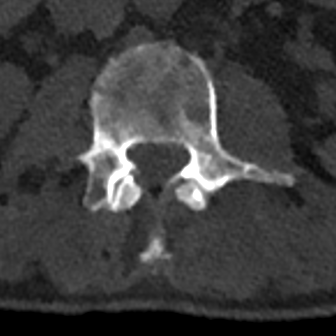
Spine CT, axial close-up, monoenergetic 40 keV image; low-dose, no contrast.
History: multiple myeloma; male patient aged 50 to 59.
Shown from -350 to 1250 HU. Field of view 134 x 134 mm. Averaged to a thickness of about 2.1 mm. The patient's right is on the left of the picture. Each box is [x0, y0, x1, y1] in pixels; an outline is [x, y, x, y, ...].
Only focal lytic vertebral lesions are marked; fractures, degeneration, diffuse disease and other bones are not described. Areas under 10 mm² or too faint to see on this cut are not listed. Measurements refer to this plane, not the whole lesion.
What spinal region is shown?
The slice lies in the lumbar spine.
Levels in the slice: L2 and L3.
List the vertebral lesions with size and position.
Focal osteolytic lesion, 0.9 x 0.4 cm, at [115, 80, 125, 101].
Focal osteolytic lesion, 1.0 x 0.4 cm, at [159, 103, 169, 126].
Focal osteolytic lesion, 0.8 x 0.4 cm, at [180, 50, 190, 69].
Focal osteolytic lesion, 1.1 x 0.8 cm, at [186, 102, 209, 124].